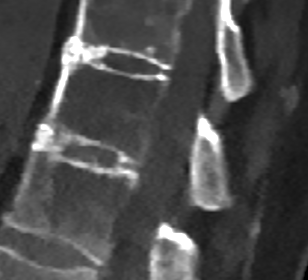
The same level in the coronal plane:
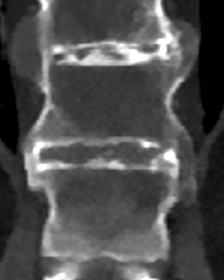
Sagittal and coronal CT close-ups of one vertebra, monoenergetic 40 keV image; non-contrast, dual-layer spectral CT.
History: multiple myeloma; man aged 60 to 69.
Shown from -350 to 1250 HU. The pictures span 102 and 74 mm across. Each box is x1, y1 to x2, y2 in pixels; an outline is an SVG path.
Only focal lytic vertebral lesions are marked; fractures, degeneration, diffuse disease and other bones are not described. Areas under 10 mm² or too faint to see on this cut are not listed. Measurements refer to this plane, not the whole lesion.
Thoracic and lumbar spine.
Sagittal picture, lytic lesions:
Focal lytic lesion, partly shown, outline M94 0H176V10L172 14H155L149 9L144 16L146 26L158 27L159 39L170 49V62L157 57L154 45L133 50L122 38L117 40L115 47L99 40L86 19V10L94 8Z. Focal lytic lesion, 35 x 25 mm, outline M85 65L110 75L158 81L150 115L135 131L137 150L91 139L60 120L59 109L68 99V78Z. Focal lytic lesion, 31 x 22 mm, outline M59 162L97 177L124 179L129 196L108 228L111 240L106 232L100 238L94 232L74 234L66 227H51L44 204L53 196L50 175Z.
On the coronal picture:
Partly shown focal lytic lesion, outline M57 0H142V25L126 37H121L111 27L106 37L94 41L81 39L76 44L67 40L62 43L52 31V4Z. 45 x 25 mm focal lytic lesion, outline M53 65H147L150 92L152 78L159 72L168 121L163 127L165 143L156 136L110 135L105 123L95 133L90 121L83 131L51 99Z. Focal lytic lesion, 38 x 24 mm, outline M63 169L78 173L95 169L101 175L106 169L124 175L134 169L161 173L169 194L160 193L150 228L140 233L126 229L108 241L89 235L88 225L71 218L67 222L57 207L60 182L55 183L54 177Z.
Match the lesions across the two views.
The lesion at x1=59 y1=65 x2=158 y2=150 (sagittal) is the one at x1=51 y1=65 x2=168 y2=143 (coronal): 33 mm front to back, 39 mm side to side, 28 mm tall.
The lesion at x1=44 y1=162 x2=129 y2=240 (sagittal) is the one at x1=54 y1=169 x2=169 y2=241 (coronal): 28 mm front to back, 38 mm side to side, 26 mm tall.